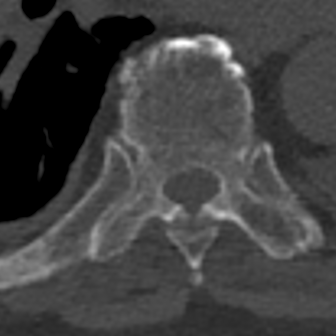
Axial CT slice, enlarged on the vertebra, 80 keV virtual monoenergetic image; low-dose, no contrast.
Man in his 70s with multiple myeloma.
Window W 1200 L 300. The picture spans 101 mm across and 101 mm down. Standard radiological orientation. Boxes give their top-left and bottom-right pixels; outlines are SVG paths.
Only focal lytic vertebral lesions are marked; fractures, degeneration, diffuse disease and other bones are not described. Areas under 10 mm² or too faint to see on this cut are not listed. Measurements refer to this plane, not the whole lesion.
Region: thoracic spine.
The vertebra's cross-section is at x1=91 y1=35 x2=302 y2=258.
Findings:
Osteolytic lesion, 11 mm, in 3 parts (size of the first), x1=186 y1=57 x2=220 y2=79, x1=218 y1=83 x2=237 y2=108 and outline M206 103L211 106L212 122L226 139L212 136L202 114V107Z.
Summary: one osteolytic lesion.